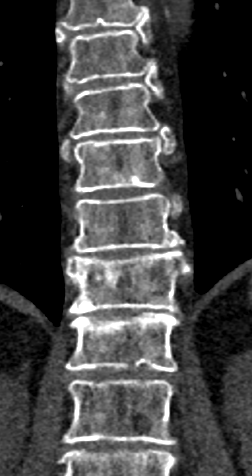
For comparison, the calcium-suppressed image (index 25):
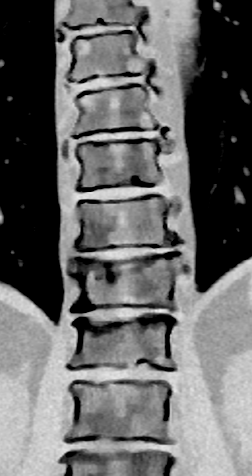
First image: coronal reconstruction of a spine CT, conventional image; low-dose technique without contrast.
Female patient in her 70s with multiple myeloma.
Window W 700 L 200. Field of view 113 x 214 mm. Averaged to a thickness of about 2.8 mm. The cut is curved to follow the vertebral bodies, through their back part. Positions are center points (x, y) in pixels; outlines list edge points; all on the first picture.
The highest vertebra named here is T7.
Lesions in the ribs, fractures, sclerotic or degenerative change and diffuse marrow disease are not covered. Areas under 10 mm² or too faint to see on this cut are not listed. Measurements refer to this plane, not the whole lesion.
Vertebrae in view: T7 to L3.
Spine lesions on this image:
7 x 5 mm lytic lesion, at center (84, 48). Lytic lesion, 7 x 3 mm, at center (89, 101). 6 x 4 mm lytic lesion, at center (114, 103). 14 x 5 mm lytic lesion, at center (118, 159). 14 x 5 mm lytic lesion, at center (121, 401). Lytic lesion, 12 x 10 mm, at center (139, 425).
Summary: six lytic lesions.